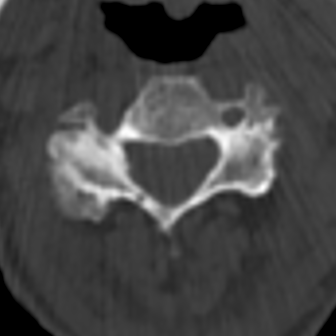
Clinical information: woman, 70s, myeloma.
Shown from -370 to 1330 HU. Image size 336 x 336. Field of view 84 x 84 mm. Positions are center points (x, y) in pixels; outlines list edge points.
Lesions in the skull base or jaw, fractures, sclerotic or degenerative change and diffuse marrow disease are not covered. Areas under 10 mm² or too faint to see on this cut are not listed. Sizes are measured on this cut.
Axial CT slice, enlarged on the vertebra, conventional reconstruction; low-dose, no contrast.
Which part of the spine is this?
Region: cervical spine.
Level: C3.
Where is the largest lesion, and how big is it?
No lytic lesion is recorded on this cut.